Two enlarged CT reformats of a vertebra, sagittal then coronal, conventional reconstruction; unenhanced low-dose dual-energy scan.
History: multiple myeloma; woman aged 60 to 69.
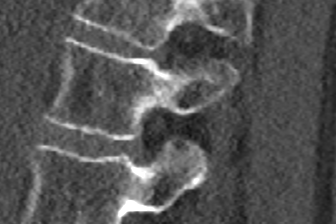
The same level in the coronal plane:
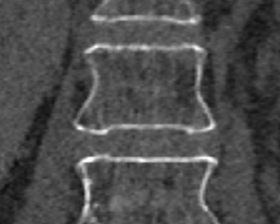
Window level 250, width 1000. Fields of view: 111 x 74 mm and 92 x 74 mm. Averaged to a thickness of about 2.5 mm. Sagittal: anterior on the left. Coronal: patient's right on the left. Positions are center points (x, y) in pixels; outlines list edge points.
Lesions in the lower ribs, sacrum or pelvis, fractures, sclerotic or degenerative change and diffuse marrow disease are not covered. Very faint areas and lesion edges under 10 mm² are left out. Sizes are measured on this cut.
Region: thoracic and lumbar spine.
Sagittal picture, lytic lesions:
- 19 x 8 mm focal osteolytic lesion, at center (81, 87).
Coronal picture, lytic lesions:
16 x 7 mm focal osteolytic lesion, at center (184, 93).
Partly shown focal osteolytic lesion, at center (102, 202).
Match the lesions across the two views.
The lesion at center (81, 87) (sagittal) is the one at center (184, 93) (coronal): 8 mm front to back, 7 mm side to side, 18 mm tall.